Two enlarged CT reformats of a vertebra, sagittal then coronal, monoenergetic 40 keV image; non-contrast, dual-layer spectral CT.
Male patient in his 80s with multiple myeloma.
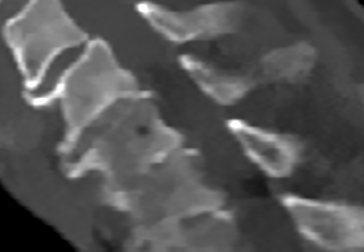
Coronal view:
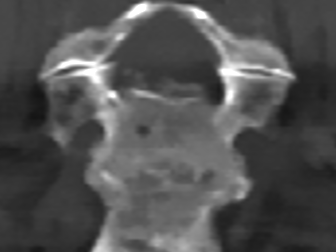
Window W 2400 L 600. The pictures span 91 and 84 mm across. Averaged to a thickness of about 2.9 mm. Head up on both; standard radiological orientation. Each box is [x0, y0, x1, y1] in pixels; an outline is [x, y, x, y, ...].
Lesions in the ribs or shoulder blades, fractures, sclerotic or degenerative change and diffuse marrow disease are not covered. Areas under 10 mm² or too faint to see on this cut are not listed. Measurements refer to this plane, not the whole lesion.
The pictures show the cervical and thoracic spine.
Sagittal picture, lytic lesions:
No focal lytic lesion is marked on this image.
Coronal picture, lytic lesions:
No lytic lesion was outlined on this cut.